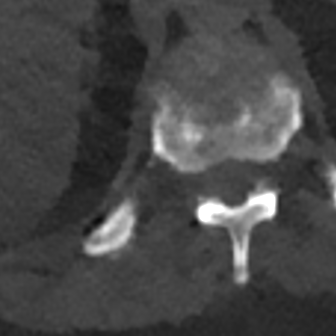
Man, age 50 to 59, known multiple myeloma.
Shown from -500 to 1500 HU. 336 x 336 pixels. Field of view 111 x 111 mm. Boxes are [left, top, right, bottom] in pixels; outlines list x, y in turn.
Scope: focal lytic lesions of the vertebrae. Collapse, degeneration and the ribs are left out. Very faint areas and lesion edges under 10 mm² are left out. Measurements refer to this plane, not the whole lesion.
Spine CT, axial close-up, monoenergetic 40 keV image; low-dose, no contrast.
The slice lies in the thoracic spine.
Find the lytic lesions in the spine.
No lytic lesion was outlined on this cut.